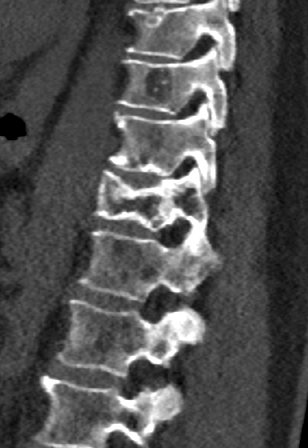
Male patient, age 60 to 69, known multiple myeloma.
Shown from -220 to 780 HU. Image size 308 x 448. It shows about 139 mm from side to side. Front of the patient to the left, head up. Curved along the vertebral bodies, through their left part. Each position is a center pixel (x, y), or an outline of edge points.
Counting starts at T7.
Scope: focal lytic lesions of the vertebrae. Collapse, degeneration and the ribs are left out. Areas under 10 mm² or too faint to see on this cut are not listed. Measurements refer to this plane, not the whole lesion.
Sagittal reconstruction of a spine CT, standard (polyenergetic) image; non-contrast, dual-layer spectral CT.
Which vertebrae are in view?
Vertebrae in view: T7 to L2.
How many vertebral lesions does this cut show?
Six osteolytic lesions.
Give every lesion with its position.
1.6 x 1.1 cm osteolytic lesion, at center (158, 84).
2.3 x 0.9 cm osteolytic lesion, outline (108, 196) (115, 202) (121, 200) (157, 198) (158, 200) (152, 203) (152, 209) (156, 211) (156, 213) (152, 216) (148, 216) (138, 209) (123, 209) (114, 213) (107, 201).
1.0 x 0.8 cm osteolytic lesion, at center (186, 201).
0.6 x 0.5 cm osteolytic lesion, at center (119, 246).
0.7 x 0.5 cm osteolytic lesion, at center (149, 273).
1.3 x 0.8 cm osteolytic lesion, at center (102, 346).